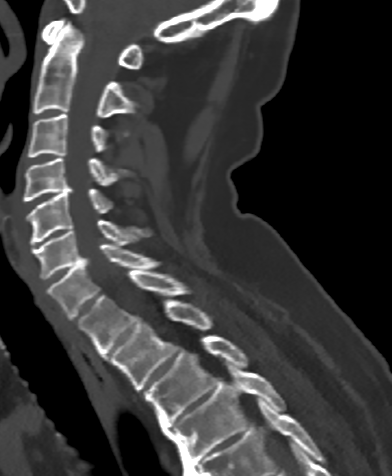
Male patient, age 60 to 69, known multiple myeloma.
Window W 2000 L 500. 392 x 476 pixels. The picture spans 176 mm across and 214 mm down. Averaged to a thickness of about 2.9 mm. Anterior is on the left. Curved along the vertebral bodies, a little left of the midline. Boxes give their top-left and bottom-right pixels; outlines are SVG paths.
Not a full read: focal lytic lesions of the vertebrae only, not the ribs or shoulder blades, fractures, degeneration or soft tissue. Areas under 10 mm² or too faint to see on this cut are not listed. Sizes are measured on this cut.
Sagittal reconstruction of a spine CT, virtual monoenergetic reconstruction at 40 keV; low-dose technique without contrast.
Vertebrae in view: C1 to T6.
Spine lesions on this image:
| Label | Size on this cut | Position |
|---|---|---|
| osteolytic lesion | 13 x 6 mm | x1=198 y1=413 x2=212 y2=442 |
| osteolytic lesion | 11 x 8 mm | x1=204 y1=456 x2=227 y2=474 |